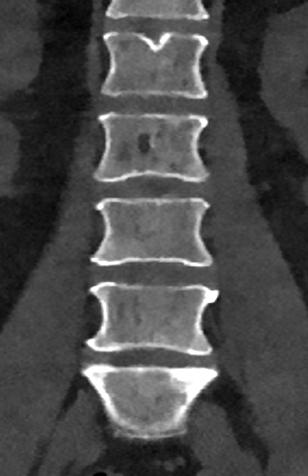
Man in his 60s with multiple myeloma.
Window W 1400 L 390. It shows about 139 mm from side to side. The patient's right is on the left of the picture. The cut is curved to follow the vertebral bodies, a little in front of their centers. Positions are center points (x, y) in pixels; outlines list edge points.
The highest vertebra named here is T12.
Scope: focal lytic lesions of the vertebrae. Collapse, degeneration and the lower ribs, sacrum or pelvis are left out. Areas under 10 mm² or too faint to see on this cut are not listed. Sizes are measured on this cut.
Spine CT, coronal reformat, monoenergetic 40 keV image; low-dose technique without contrast.
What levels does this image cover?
Vertebrae in view: T12 to L5.
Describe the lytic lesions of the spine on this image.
9 by 6 mm lytic lesion, at center (144, 143).